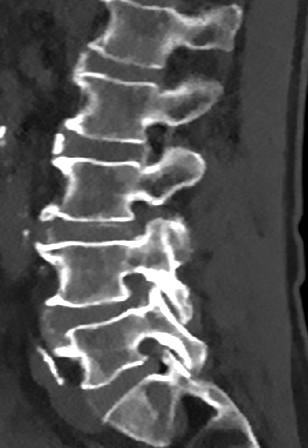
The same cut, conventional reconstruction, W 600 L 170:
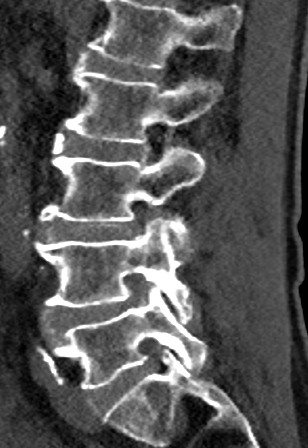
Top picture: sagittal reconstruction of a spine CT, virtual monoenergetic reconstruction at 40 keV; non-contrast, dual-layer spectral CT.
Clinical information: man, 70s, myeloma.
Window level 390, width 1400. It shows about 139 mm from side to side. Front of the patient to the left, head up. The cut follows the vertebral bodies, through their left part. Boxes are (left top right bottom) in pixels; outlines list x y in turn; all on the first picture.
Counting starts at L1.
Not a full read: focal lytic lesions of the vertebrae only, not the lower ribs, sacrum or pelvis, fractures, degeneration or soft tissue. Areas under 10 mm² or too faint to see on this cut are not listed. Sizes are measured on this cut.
The image shows L1 to L5.
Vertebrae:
L1: (88 0 242 67)
L2: (64 54 221 142)
L3: (39 136 204 245)
L4: (37 217 191 322)
L5: (54 287 206 388)
Recorded lesions:
No lytic lesion is recorded on this cut.